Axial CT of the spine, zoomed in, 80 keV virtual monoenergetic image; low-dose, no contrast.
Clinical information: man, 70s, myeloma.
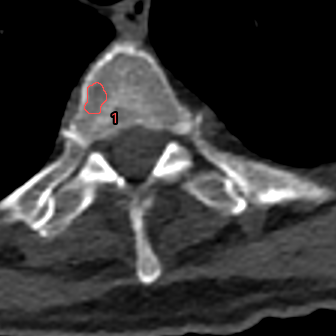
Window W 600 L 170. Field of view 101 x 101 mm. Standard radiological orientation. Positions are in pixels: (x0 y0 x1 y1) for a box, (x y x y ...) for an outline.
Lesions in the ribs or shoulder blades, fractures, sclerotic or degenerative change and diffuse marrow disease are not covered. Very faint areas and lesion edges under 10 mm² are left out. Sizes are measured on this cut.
Region: thoracic spine.
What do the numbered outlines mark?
1. 9 by 6 mm lytic lesion, at (85 83 105 112).